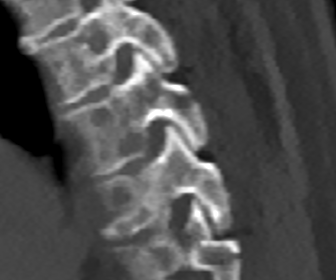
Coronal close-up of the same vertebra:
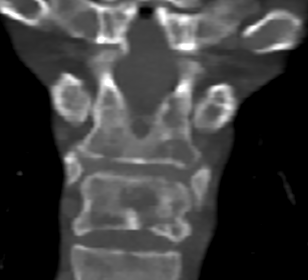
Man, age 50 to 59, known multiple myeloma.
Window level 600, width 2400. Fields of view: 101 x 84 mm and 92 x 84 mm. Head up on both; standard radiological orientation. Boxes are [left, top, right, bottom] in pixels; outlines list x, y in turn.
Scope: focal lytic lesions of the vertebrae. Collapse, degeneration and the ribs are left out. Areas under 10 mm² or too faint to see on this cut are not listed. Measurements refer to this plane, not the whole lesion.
Sagittal and coronal CT close-ups of one vertebra, monoenergetic 40 keV image; non-contrast, dual-layer spectral CT.
The pictures show the thoracic spine.
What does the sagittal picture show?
- 10 x 5 mm lytic lesion, in 2 parts (size of the first), [68, 55, 89, 84] and [78, 31, 105, 53].
- 4 x 3 mm lytic lesion, at [96, 109, 108, 120].
- 8 x 5 mm lytic lesion, at [119, 133, 141, 154].
- 5 x 3 mm lytic lesion, at [113, 187, 128, 198].
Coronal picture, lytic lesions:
4 x 4 mm lytic lesion, at [163, 110, 176, 124].
8 x 6 mm lytic lesion, at [170, 140, 192, 162].
10 x 5 mm lytic lesion, at [91, 212, 122, 228].
18 x 9 mm lytic lesion, outline [124, 186, 141, 187, 153, 194, 156, 201, 149, 210, 161, 218, 173, 218, 174, 221, 154, 223, 146, 229, 143, 228, 143, 220, 139, 213, 120, 203, 120, 193].
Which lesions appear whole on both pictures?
Sagittal [96, 109, 108, 120] matches coronal [163, 110, 176, 124]; AP 4 mm, transverse 4 mm, craniocaudal 4 mm.
Sagittal [119, 133, 141, 154] matches coronal [170, 140, 192, 162]; AP 7 mm, transverse 7 mm, craniocaudal 7 mm.